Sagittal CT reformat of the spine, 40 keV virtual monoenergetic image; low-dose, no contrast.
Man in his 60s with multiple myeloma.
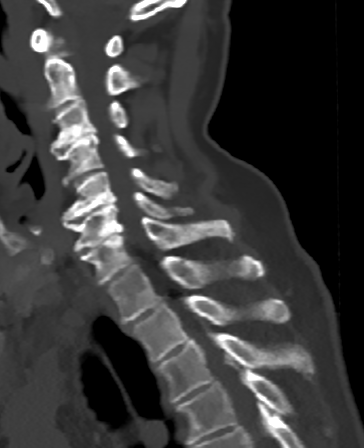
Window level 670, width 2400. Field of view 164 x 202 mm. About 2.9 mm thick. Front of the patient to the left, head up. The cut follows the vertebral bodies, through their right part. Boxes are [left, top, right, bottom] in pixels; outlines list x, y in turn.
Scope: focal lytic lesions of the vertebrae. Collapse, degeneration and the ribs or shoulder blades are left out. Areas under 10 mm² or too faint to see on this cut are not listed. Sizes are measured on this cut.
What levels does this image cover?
Vertebrae in view: C1 to T5.
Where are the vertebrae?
C1: [30, 28, 122, 56]; C2: [45, 58, 138, 106]; C3: [51, 98, 126, 152]; C4: [58, 135, 135, 175]; C5: [64, 168, 177, 220]; C6: [65, 193, 192, 250]; C7: [81, 218, 232, 283]; T1: [108, 255, 263, 322]; T2: [132, 295, 289, 361]; T3: [159, 334, 310, 401]; T4: [178, 372, 289, 442]; T5: [195, 404, 302, 447]
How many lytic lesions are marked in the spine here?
Two focal osteolytic lesions.
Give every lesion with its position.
- Focal osteolytic lesion, 7 by 4 mm, at [98, 246, 107, 261].
- Focal osteolytic lesion, 9 by 5 mm, at [169, 366, 183, 383].